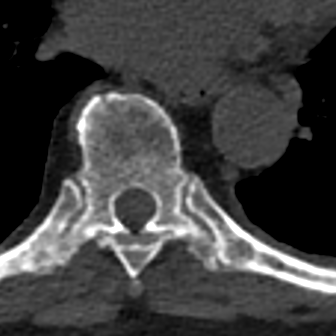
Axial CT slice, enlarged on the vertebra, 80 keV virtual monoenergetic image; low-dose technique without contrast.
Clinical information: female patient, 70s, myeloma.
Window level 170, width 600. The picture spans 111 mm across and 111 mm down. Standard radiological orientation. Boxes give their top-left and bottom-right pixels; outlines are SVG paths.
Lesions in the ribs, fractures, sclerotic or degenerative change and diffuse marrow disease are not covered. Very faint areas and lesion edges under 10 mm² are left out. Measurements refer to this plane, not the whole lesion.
Region: thoracic spine.
Levels in the slice: T8 and T9.
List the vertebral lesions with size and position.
21 x 11 mm focal lytic lesion, outline M154 121H157L159 126L170 134V139L162 142L157 139L154 148L152 142L149 148L142 142L140 149L128 158L122 156L120 145L110 143L106 136L107 130L119 132L122 128L126 134H134L138 128L147 127Z. 6 x 3 mm focal lytic lesion, at x1=130 y1=109 x2=148 y2=119.
Total: two focal lytic lesions. The largest measures 21 x 11 mm.